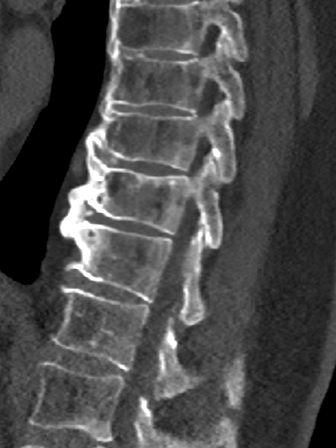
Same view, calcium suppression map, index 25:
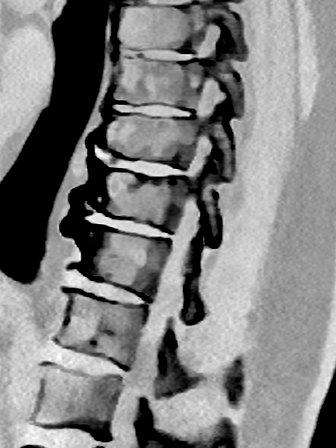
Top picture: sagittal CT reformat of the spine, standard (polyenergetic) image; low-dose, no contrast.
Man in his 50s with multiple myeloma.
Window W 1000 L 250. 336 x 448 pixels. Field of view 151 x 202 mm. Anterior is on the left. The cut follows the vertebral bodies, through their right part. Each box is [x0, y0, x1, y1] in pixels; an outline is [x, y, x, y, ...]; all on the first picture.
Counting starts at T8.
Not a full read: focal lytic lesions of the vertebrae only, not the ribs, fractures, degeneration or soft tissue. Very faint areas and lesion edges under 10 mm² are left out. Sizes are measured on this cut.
The image shows T8 to L2.
Levels:
T8: [111, 0, 247, 59]; T9: [107, 39, 245, 118]; T10: [90, 98, 234, 182]; T11: [64, 137, 221, 249]; T12: [60, 219, 204, 325]; L1: [53, 288, 243, 407]; L2: [29, 361, 234, 447]
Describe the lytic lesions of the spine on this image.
[{"label": "focal lytic lesion", "size": "18 x 15 mm", "location": "outline [127, 9, 139, 9, 148, 16, 154, 15, 154, 20, 148, 25, 150, 38, 147, 43, 129, 46, 121, 37, 120, 24]"},
{"label": "focal lytic lesion", "size": "5 x 3 mm", "location": "[192, 22, 202, 29]"},
{"label": "focal lytic lesion", "size": "13 x 8 mm", "location": "in 2 parts (size of the first), outline [131, 62, 135, 64, 141, 76, 135, 81, 132, 91, 129, 91, 118, 84, 123, 73, 126, 71, 125, 67] and [145, 74, 158, 98]"},
{"label": "focal lytic lesion", "size": "5 x 4 mm", "location": "[190, 77, 198, 87]"},
{"label": "focal lytic lesion", "size": "11 x 6 mm", "location": "[116, 120, 135, 143]"},
{"label": "focal lytic lesion", "size": "16 x 10 mm", "location": "outline [159, 121, 168, 124, 167, 130, 175, 130, 176, 136, 171, 143, 165, 143, 157, 154, 153, 155, 151, 149, 155, 142, 157, 123]"},
{"label": "focal lytic lesion", "size": "11 x 6 mm", "location": "[110, 173, 123, 195]"},
{"label": "focal lytic lesion", "size": "7 x 4 mm", "location": "[136, 249, 145, 261]"},
{"label": "focal lytic lesion", "size": "20 x 13 mm", "location": "outline [78, 297, 89, 298, 91, 304, 95, 306, 100, 313, 100, 319, 94, 328, 95, 331, 88, 338, 82, 340, 78, 340, 71, 334, 71, 318, 73, 316, 83, 316, 86, 313, 86, 310, 80, 306, 81, 302]"}]